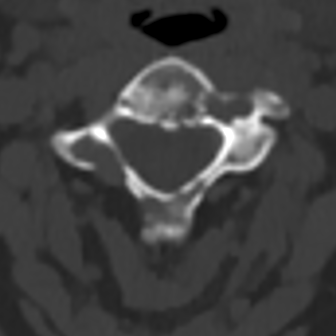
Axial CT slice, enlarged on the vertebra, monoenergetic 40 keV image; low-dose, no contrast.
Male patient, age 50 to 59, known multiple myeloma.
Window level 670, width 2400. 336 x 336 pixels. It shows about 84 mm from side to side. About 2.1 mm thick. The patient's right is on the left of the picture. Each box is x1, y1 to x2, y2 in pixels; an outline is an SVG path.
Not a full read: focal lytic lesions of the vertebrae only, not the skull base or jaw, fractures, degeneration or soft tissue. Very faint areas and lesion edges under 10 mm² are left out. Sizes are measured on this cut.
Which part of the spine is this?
Region: cervical spine.
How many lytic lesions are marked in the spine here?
One focal osteolytic lesion.
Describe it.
- 8 by 5 mm focal osteolytic lesion, at x1=204 y1=96 x2=234 y2=122.